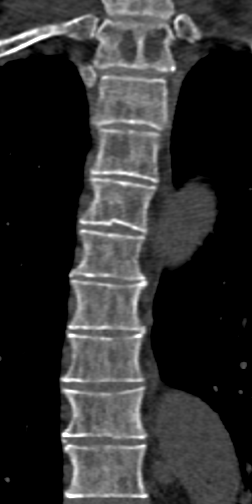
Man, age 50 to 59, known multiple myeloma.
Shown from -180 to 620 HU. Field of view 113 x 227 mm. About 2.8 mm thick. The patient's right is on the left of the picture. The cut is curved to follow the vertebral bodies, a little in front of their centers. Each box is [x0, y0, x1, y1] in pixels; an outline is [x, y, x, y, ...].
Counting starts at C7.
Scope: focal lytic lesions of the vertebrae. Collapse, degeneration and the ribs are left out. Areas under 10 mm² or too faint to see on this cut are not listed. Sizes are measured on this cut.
Coronal CT reformat of the spine, conventional reconstruction; low-dose, no contrast.
The image shows C7 to T9.
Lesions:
16 x 9 mm lytic lesion, in 2 parts (size of the first), outline [160, 29, 164, 29, 165, 31, 165, 36, 161, 41, 160, 58, 154, 61, 148, 61, 145, 57, 145, 40, 147, 36, 154, 35, 155, 32] and outline [127, 31, 130, 31, 136, 43, 136, 54, 132, 60, 124, 58, 121, 55, 119, 48, 122, 37]; about 10 HU inside.
8 x 6 mm lytic lesion, at [113, 102, 130, 115].
12 x 9 mm lytic lesion, outline [124, 135, 128, 138, 128, 152, 124, 156, 109, 154, 110, 137, 117, 136, 121, 138]; about 70 HU inside.
13 x 7 mm lytic lesion, in 3 parts (size of the first), outline [139, 195, 140, 205, 138, 211, 134, 213, 134, 222, 132, 223, 128, 220, 124, 210, 126, 197, 133, 196, 137, 199], [96, 200, 109, 220] and [112, 205, 121, 218]; about 60 HU inside.
6 x 2 mm lytic lesion, at [110, 298, 115, 310].
7 x 4 mm lytic lesion, at [108, 347, 117, 361].
10 x 7 mm lytic lesion, at [79, 450, 97, 466]; about 90 HU inside.
9 x 8 mm lytic lesion, at [118, 475, 136, 492]; about 70 HU inside.